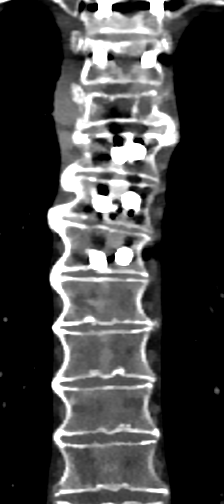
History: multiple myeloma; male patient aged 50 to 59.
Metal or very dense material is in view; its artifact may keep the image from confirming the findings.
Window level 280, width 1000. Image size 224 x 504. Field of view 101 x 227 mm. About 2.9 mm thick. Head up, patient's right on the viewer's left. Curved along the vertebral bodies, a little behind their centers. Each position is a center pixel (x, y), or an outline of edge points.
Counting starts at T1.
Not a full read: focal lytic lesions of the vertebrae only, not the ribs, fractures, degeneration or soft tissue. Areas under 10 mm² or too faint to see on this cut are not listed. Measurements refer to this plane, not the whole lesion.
Coronal CT reformat of the spine, monoenergetic 40 keV image; low-dose technique without contrast.
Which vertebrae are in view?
Vertebrae in view: T1 to T10.
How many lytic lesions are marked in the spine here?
Four focal lytic lesions.
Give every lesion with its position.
Focal lytic lesion, 15 mm, seen as 2 separate areas, of which the first was measured, center (117, 108) and center (145, 105).
Focal lytic lesion, 13 mm, at center (85, 300).
Focal lytic lesion, 5 mm, at center (130, 350).
Focal lytic lesion, 19 mm, at center (87, 467).